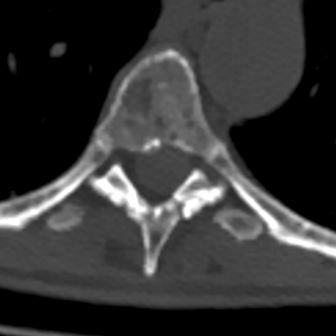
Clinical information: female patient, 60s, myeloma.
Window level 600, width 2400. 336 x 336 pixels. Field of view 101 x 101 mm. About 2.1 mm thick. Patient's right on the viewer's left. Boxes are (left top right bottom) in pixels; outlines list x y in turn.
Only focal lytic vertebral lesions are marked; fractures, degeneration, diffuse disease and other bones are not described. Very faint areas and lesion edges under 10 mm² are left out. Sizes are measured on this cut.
Spine CT, axial close-up, monoenergetic 40 keV image; non-contrast, dual-layer spectral CT.
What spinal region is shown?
Region: thoracic spine.
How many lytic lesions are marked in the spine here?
One focal osteolytic lesion.
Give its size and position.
12 by 8 mm focal osteolytic lesion, at (124 79 151 113).